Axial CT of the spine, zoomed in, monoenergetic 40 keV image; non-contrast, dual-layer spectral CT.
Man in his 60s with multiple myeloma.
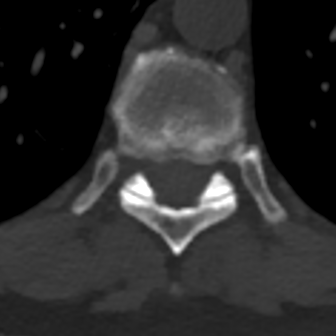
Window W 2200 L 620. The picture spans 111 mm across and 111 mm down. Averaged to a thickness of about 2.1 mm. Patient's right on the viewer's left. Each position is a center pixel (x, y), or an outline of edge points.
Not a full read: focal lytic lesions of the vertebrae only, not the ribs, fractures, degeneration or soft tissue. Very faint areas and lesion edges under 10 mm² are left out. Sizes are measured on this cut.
The slice lies in the thoracic spine.
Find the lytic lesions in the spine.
No lytic lesion is recorded on this cut.